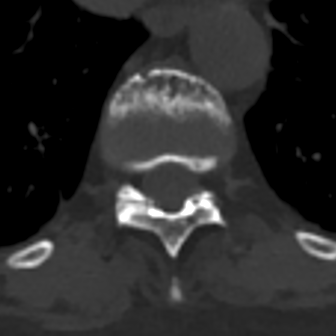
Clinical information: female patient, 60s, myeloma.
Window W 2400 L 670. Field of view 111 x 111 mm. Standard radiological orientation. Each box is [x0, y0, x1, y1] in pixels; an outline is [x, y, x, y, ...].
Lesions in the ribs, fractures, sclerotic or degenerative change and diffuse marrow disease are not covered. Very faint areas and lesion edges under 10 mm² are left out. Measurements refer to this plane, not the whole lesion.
Axial CT slice, enlarged on the vertebra, virtual monoenergetic reconstruction at 40 keV; low-dose technique without contrast.
Thoracic spine.
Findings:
[{"label": "focal osteolytic lesion", "size": "7 mm", "location": "in 2 parts (size of the first), [169, 76, 177, 95] and [149, 76, 162, 87]"}]